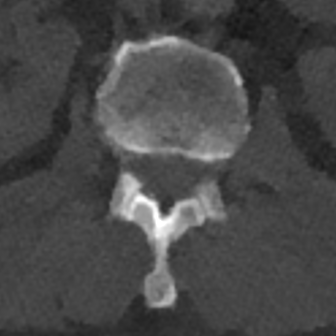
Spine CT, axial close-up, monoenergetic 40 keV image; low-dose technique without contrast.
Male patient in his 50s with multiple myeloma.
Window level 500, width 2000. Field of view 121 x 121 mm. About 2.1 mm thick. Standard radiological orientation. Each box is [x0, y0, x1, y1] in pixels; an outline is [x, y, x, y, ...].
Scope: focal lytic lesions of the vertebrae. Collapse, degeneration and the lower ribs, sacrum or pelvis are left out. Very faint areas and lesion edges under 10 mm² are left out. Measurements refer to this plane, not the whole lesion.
The slice lies in the lumbar spine.
The vertebra's cross-section is at [99, 36, 250, 220].
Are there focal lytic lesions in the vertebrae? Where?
No focal lytic lesion is marked on this image.